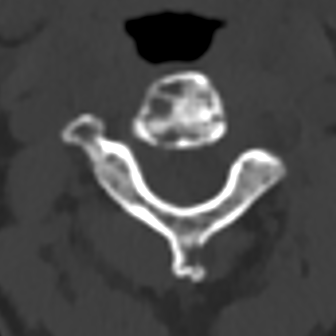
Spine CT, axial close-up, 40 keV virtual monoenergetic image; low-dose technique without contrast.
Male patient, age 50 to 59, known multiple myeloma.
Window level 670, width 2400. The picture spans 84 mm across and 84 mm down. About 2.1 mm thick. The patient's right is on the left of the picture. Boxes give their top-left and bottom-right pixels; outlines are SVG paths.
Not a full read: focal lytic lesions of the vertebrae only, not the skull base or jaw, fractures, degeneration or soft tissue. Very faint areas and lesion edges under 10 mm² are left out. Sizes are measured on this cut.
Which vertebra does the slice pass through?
The slice passes through C2.
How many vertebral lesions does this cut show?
One focal osteolytic lesion.
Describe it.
Focal osteolytic lesion, 5 x 4 mm, at x1=153 y1=99 x2=171 y2=113.